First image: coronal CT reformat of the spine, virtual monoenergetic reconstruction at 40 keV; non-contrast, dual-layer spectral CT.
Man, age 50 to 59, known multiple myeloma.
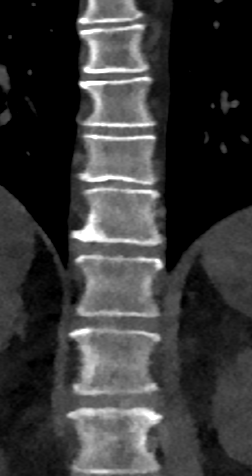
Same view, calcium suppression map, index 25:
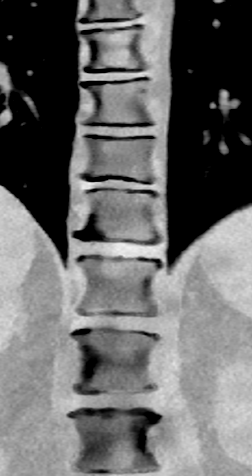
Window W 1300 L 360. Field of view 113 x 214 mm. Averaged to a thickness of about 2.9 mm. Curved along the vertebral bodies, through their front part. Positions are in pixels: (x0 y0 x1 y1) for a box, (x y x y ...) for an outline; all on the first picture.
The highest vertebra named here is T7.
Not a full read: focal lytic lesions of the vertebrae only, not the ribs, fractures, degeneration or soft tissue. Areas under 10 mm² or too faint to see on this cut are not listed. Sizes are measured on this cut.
The image shows T7 to L2.
Vertebrae:
T7: (80 0 139 22); T8: (80 25 148 73); T9: (82 77 154 126); T10: (80 135 155 183); T11: (73 189 161 244); T12: (77 256 163 315); L1: (71 328 159 394); L2: (69 408 160 472)
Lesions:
- Focal osteolytic lesion, 12 mm, at (106 49 128 65).